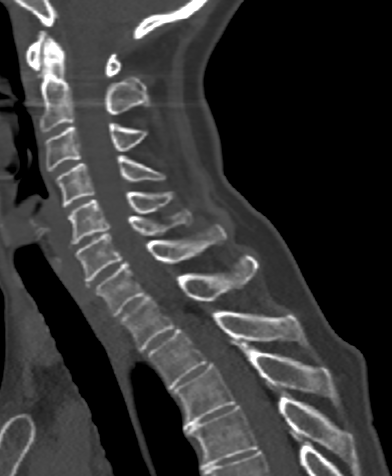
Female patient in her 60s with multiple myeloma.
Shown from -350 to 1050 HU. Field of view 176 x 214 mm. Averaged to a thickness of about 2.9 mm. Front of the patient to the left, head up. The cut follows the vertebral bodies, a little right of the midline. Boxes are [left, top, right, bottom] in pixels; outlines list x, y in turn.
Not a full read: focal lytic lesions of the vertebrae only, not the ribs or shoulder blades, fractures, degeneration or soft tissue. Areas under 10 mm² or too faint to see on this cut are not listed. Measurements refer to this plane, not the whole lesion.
Sagittal reconstruction of a spine CT, conventional reconstruction; unenhanced low-dose dual-energy scan.
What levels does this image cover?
Vertebrae in view: C1 to T5.
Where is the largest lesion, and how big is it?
Focal lytic lesion, 10 mm, at [270, 365, 289, 378].
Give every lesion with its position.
Focal lytic lesion, 10 mm, at [270, 365, 289, 378].
Focal lytic lesion, 5 mm, at [203, 429, 210, 436].